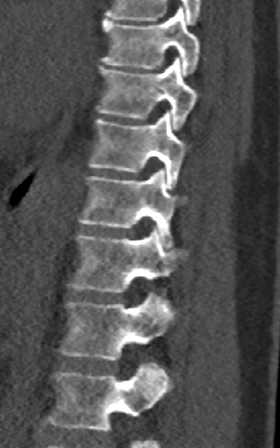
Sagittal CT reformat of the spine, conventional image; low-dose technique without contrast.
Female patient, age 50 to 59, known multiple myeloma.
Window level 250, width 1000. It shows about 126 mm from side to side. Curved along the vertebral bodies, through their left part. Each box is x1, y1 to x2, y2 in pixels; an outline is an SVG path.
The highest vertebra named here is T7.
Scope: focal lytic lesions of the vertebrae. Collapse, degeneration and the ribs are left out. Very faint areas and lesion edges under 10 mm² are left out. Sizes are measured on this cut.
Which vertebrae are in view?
Vertebrae in view: T7 to L3.
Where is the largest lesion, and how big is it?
- Focal lytic lesion, 5 mm, at x1=154 y1=5 x2=163 y2=12.